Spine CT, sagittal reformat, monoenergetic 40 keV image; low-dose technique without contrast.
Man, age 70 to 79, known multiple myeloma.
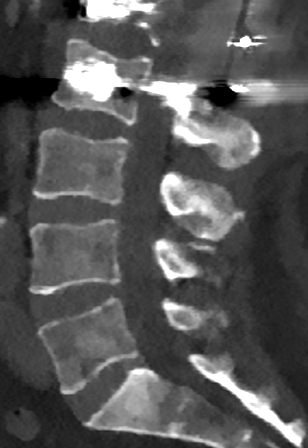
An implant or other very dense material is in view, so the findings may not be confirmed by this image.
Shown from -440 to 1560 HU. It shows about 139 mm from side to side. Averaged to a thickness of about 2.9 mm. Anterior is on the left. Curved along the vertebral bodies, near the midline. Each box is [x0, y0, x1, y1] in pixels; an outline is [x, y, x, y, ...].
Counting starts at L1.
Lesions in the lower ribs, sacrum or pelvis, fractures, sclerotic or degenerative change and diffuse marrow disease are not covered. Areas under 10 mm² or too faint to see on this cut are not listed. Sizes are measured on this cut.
The image shows L1 to L5.
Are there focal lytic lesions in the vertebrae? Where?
No lytic lesion was outlined on this cut.